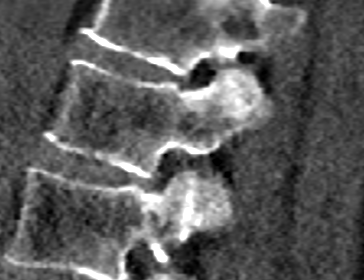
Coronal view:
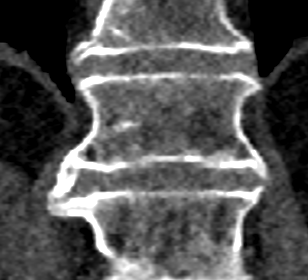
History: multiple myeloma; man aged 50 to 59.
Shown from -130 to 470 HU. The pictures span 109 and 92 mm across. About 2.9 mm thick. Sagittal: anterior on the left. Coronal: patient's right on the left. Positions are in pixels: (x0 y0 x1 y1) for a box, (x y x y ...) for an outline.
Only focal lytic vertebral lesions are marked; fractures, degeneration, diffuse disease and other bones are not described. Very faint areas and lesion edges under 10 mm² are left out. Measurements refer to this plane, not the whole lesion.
Two enlarged CT reformats of a vertebra, sagittal then coronal, standard (polyenergetic) image; non-contrast, dual-layer spectral CT.
Thoracic and lumbar spine.
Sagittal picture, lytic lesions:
[{"label": "osteolytic lesion", "size": "11 x 7 mm", "location": "(223 13 257 38)", "density": "about 0 HU inside"},
{"label": "osteolytic lesion", "size": "16 x 12 mm", "location": "in 2 parts (size of the first), outline (88 99 92 99 88 127 99 134 108 130 102 113 112 107 120 112 120 116 114 120 117 134 108 137 107 147 97 149 83 144 79 138 82 128 80 116 87 107) and (132 105 159 127)", "density": "about 0 HU inside"}]
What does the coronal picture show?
[{"label": "osteolytic lesion", "size": "17 x 11 mm", "location": "outline (208 109 217 111 218 116 213 119 213 128 219 136 231 140 232 146 228 147 225 144 221 149 216 149 211 137 205 137 201 143 193 143 185 134 188 124 185 117 198 110)", "density": "about -10 HU inside"},
{"label": "osteolytic lesion", "size": "10 x 7 mm", "location": "outline (127 221 128 236 125 244 130 248 137 247 136 251 118 251 109 241 110 235)", "density": "about -30 HU inside"}]